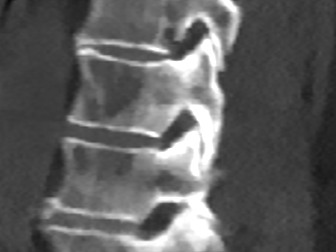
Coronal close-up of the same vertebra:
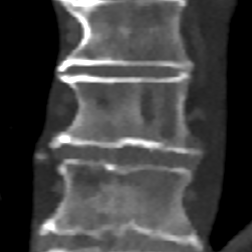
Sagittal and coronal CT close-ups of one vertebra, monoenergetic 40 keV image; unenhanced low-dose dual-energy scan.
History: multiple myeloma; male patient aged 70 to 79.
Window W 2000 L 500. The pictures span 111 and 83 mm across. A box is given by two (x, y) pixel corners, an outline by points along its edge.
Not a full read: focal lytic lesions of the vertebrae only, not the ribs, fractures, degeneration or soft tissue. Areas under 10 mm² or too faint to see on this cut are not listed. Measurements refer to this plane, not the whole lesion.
Region: thoracic spine.
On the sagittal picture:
- Focal lytic lesion, 6 x 5 mm, at (165, 5)-(180, 22).
- Focal lytic lesion, 6 x 3 mm, at (165, 27)-(174, 43).
- Focal lytic lesion, 22 x 18 mm, at (85, 61)-(142, 120).
- Focal lytic lesion, 9 x 5 mm, at (73, 146)-(90, 174).
- Focal lytic lesion, 11 x 7 mm, at (147, 171)-(181, 191).
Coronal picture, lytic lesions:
Focal lytic lesion, 10 x 7 mm, at (132, 3)-(160, 27).
Focal lytic lesion, 4 x 4 mm, at (96, 94)-(107, 105).
Focal lytic lesion, 18 x 5 mm, seen as 2 separate areas, of which the first was measured, (160, 84)-(175, 138) and (141, 87)-(154, 125).
Focal lytic lesion, 8 x 5 mm, at (77, 167)-(101, 185).